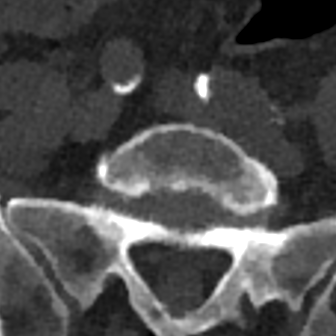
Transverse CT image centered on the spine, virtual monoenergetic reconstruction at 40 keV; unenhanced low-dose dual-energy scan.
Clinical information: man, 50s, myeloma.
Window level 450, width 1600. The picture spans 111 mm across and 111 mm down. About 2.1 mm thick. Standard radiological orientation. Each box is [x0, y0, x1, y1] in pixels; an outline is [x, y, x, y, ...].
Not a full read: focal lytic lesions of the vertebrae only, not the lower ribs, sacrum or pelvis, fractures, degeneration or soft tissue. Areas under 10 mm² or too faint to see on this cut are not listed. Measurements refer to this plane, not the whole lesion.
The slice lies in the lumbar spine.
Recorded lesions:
No lytic lesion was outlined on this cut.